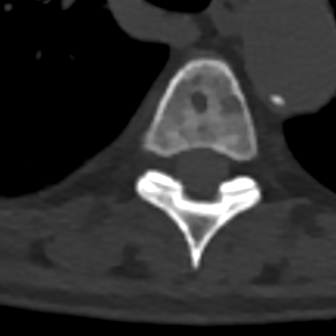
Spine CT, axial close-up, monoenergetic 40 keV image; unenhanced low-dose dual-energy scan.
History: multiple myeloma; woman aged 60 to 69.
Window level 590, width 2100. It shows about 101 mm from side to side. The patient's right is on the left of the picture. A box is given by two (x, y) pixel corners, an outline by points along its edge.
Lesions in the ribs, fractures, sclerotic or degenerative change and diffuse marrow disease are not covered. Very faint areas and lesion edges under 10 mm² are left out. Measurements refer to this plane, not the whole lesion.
Region: thoracic spine.
The vertebra's cross-section is at (138, 57)-(259, 265).
Recorded lesions:
Osteolytic lesion, 6 mm, at (191, 92)-(206, 112).
Osteolytic lesion, 6 mm, at (222, 96)-(240, 112).